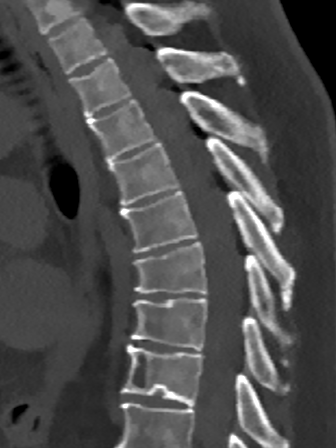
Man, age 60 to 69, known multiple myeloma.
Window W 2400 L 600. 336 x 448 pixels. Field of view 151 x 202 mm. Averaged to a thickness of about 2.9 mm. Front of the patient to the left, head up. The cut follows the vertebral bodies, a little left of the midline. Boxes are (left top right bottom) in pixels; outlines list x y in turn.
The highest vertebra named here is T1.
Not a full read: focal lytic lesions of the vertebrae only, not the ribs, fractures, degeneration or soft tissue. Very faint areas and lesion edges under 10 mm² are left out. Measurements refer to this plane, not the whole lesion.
Sagittal reconstruction of a spine CT, virtual monoenergetic reconstruction at 40 keV; low-dose, no contrast.
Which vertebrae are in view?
Levels shown: T1 to T10.
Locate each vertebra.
T1: (27 0 79 33); T2: (49 2 209 73); T3: (69 48 243 115); T4: (88 90 265 162); T5: (108 137 283 231); T6: (121 190 293 307); T7: (134 242 290 345); T8: (132 300 287 392); T9: (121 346 287 447); T10: (116 404 247 447)
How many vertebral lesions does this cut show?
One focal lytic lesion.
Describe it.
- 15 mm focal lytic lesion, at (132 355 146 387).